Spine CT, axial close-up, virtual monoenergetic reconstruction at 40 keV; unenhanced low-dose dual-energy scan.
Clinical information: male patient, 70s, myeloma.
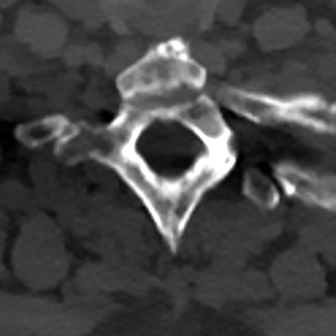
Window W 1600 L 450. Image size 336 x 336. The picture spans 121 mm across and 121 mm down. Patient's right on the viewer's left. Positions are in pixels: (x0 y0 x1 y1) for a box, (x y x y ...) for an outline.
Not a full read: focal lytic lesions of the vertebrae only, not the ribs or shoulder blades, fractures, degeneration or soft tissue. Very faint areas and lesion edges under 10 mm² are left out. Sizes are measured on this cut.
The slice lies in the cervical and thoracic spine.
The slice cuts parts of C7, T1 and T2.
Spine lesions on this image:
0.5 x 0.4 cm osteolytic lesion, at (155 62 167 75).
0.4 x 0.4 cm osteolytic lesion, at (190 105 201 115).